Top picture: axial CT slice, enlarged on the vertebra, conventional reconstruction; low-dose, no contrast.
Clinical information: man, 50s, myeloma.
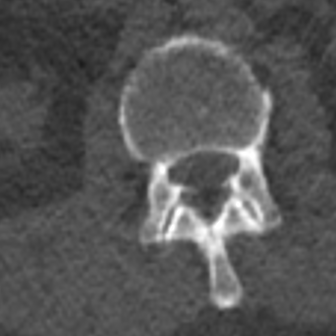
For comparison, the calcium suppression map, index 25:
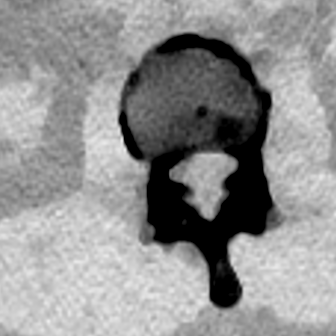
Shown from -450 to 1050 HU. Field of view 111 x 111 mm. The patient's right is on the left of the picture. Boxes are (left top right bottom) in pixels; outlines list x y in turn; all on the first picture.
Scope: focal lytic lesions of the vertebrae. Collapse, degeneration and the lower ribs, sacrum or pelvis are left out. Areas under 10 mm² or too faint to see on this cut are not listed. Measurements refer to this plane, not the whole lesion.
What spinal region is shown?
Region: lumbar spine.
Levels in the slice: L1 and L2.
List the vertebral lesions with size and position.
No lytic lesion is recorded on this cut.